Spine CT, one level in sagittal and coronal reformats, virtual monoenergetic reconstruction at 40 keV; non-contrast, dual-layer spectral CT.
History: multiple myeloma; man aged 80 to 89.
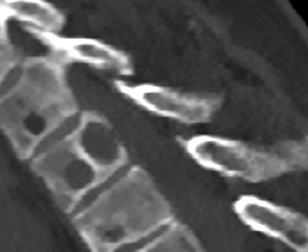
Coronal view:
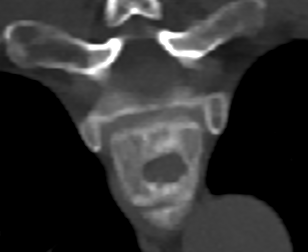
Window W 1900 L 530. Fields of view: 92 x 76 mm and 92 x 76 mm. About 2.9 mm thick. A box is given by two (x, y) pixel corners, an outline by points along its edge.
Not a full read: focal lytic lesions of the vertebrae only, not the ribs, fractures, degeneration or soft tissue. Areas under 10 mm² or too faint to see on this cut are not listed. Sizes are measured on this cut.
The pictures show the thoracic spine.
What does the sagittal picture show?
[{"label": "lytic lesion", "size": "8 mm", "location": "(23, 110)-(45, 134)"},
{"label": "lytic lesion", "size": "9 mm", "location": "(64, 160)-(92, 190)"},
{"label": "lytic lesion", "size": "13 mm", "location": "(82, 123)-(117, 162)"},
{"label": "lytic lesion", "size": "8 mm", "location": "(98, 225)-(123, 242)"}]
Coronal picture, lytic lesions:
[{"label": "lytic lesion", "size": "14 mm", "location": "(143, 152)-(188, 183)"}]
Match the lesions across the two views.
Sagittal (64, 160)-(92, 190) matches coronal (143, 152)-(188, 183).